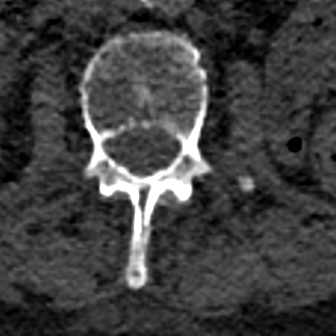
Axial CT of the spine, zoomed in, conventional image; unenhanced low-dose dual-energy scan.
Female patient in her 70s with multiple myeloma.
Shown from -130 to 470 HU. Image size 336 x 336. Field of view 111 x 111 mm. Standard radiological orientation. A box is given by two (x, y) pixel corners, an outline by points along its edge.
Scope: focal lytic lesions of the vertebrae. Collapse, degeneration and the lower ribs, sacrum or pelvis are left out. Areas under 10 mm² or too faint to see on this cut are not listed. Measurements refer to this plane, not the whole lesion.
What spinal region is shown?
Region: lumbar spine.
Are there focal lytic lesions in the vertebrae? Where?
Lytic lesion, 23 x 16 mm, at (88, 79)-(149, 128); mean about 40 HU.